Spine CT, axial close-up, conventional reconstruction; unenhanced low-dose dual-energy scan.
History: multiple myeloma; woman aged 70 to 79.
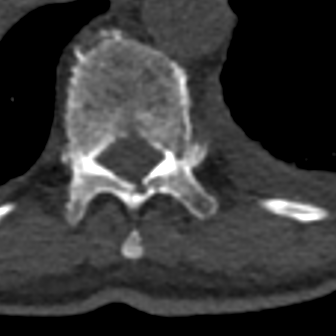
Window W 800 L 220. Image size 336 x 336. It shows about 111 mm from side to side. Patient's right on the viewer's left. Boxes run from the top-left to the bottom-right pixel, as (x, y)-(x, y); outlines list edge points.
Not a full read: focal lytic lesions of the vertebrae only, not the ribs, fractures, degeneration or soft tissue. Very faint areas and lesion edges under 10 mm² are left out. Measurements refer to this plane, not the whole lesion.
The slice lies in the thoracic spine.
Spine lesions on this image:
| Label | Size on this cut | Position |
|---|---|---|
| focal lytic lesion | 5 x 4 mm | (142, 69)-(156, 83) |